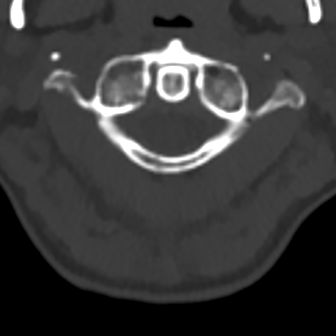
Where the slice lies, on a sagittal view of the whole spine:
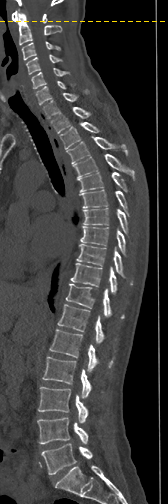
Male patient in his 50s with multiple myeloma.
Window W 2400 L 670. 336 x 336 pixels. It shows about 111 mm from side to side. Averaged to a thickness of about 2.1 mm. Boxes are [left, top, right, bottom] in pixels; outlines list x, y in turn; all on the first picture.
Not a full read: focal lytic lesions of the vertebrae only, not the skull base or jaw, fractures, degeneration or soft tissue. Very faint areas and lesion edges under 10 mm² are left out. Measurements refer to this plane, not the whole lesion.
First image: axial CT slice, enlarged on the vertebra, virtual monoenergetic reconstruction at 40 keV; low-dose technique without contrast.
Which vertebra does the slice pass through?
Levels in the slice: C1 and C2.
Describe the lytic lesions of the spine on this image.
No focal lytic lesion is marked on this image.